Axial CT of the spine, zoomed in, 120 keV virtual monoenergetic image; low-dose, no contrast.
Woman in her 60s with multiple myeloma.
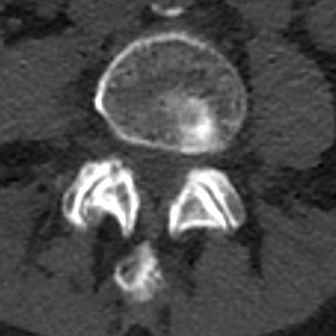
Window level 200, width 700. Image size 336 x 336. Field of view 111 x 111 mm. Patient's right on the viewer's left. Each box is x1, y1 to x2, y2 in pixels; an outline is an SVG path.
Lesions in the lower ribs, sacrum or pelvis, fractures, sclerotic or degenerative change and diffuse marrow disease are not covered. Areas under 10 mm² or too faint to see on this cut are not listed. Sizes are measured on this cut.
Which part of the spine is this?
Lumbar spine.
Vertebra: x1=82 y1=31 x2=246 y2=301.
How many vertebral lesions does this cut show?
Two lytic lesions.
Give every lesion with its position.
- Lytic lesion, 14 mm, outline M141 58L145 59V70L153 78L163 80L162 89L146 98H136L132 91L140 79L137 65Z.
- Lytic lesion, 6 mm, at x1=192 y1=49 x2=207 y2=59.